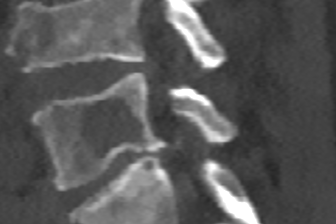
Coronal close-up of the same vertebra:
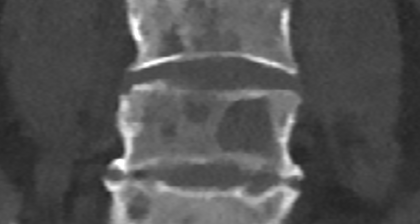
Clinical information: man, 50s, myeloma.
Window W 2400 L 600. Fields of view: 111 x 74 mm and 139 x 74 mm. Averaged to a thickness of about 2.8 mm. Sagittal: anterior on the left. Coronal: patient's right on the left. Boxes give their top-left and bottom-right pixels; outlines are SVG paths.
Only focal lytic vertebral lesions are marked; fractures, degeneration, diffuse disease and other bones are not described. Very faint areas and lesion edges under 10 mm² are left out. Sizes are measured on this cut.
Sagittal and coronal CT close-ups of one vertebra, 40 keV virtual monoenergetic image; low-dose, no contrast.
The pictures show the lumbar spine.
Centered on L5. Neighbors in view: L4.
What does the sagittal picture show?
Focal lytic lesion, 17 by 10 mm, outline M37 13H48L51 16L55 37L48 45L40 46L37 34L31 37L26 36L24 45L29 51V57H20L14 49L17 35L36 22Z.
Focal lytic lesion, 23 by 19 mm, outline M108 98H120L130 106V114L141 124L145 142L121 141L104 156L98 157L95 149L81 134V119L84 108Z.
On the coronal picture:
Focal lytic lesion, 15 by 8 mm, seen as 2 separate areas, of which the first was measured, x1=194 y1=30 x2=238 y2=55 and x1=160 y1=24 x2=184 y2=56.
Focal lytic lesion, 6 by 5 mm, at x1=160 y1=120 x2=176 y2=136.
Focal lytic lesion, 10 by 7 mm, at x1=185 y1=95 x2=210 y2=122.
Focal lytic lesion, 22 by 19 mm, outline M259 97L265 101L263 108L268 112L271 123V153L267 150H222L214 134L219 130L225 110L234 101Z.
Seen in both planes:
The lesion at x1=81 y1=98 x2=145 y2=157 (sagittal) is the one at x1=214 y1=97 x2=271 y2=153 (coronal): 21 mm front to back, 19 mm side to side, 20 mm tall.